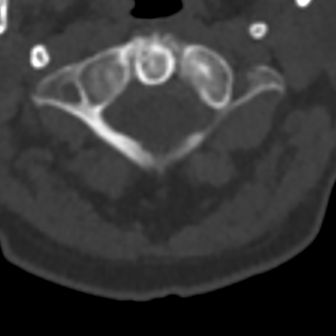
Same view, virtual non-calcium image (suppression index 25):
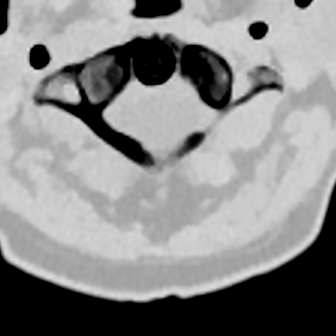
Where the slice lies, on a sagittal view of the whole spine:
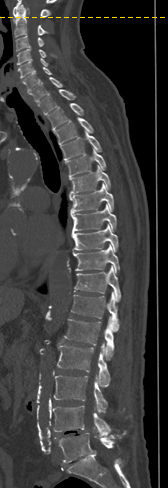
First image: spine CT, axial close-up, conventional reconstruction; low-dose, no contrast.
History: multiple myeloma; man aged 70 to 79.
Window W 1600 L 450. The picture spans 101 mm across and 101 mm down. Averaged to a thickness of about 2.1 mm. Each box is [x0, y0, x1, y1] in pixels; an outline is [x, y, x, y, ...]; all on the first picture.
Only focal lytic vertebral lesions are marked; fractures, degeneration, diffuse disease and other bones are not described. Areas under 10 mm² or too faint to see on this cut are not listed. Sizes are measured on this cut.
Levels in the slice: C1 and C2.
Lesions:
No lytic lesion is recorded on this cut.